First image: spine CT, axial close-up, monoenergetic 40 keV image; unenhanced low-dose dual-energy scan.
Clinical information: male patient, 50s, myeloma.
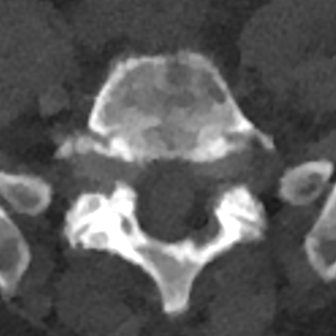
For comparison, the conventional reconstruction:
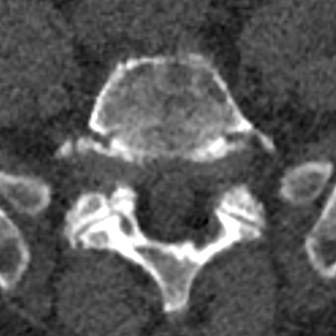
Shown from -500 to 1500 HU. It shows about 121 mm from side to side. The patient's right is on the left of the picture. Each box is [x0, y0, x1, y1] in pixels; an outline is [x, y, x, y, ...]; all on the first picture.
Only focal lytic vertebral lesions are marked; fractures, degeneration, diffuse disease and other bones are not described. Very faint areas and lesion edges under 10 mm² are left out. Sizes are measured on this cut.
The slice lies in the lumbar spine.
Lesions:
Focal lytic lesion, 9 x 7 mm, at [167, 62, 187, 85].
Summary: one focal lytic lesion.